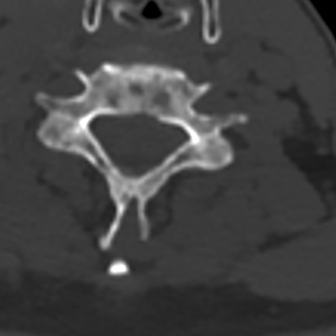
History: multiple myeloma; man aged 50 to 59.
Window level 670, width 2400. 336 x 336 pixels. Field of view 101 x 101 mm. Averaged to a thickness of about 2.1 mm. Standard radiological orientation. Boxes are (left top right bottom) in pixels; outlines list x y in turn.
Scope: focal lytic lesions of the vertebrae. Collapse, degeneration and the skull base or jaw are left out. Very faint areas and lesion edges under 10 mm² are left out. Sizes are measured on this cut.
Axial CT slice, enlarged on the vertebra, monoenergetic 40 keV image; non-contrast, dual-layer spectral CT.
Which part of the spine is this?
Cervical spine.
Vertebra: (37 62 247 269).
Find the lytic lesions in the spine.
Focal osteolytic lesion, 5 x 3 mm, at (153 93 168 104).